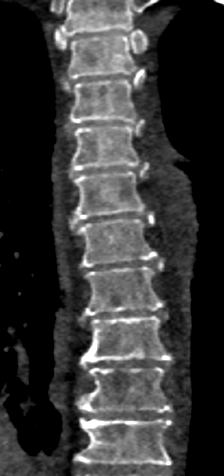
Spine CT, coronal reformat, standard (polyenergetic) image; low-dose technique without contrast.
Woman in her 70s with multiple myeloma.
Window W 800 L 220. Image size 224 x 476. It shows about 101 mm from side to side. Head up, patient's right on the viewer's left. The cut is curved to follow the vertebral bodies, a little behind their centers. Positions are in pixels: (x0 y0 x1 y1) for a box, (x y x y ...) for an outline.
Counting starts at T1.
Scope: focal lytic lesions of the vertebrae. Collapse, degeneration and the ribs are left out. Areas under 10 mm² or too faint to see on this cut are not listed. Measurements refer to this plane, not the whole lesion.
Vertebrae in view: T1 to T10.
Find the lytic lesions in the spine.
- Osteolytic lesion, 6 x 4 mm, at (85 55 94 65).
- Osteolytic lesion, 8 x 5 mm, seen as 2 separate areas, of which the first was measured, (81 88 94 100) and (98 85 106 98).
- Osteolytic lesion, 11 x 7 mm, at (86 191 106 205).
- Osteolytic lesion, 7 x 5 mm, at (119 186 131 198).
- Osteolytic lesion, 6 x 5 mm, at (110 295 120 305).
- Osteolytic lesion, 10 x 7 mm, at (99 333 118 348).
- Osteolytic lesion, 15 x 12 mm, at (103 369 129 401).